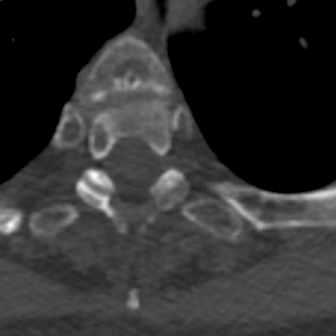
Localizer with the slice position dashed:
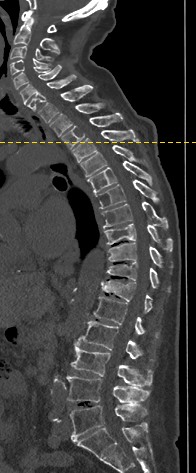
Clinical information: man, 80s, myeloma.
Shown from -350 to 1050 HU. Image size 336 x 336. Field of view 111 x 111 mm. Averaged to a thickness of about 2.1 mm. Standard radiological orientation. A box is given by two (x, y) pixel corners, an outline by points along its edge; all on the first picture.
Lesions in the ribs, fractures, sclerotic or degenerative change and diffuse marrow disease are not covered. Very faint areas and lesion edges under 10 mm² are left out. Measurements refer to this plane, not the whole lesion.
Top picture: axial CT slice, enlarged on the vertebra, conventional image; non-contrast, dual-layer spectral CT.
The slice cuts parts of T3, T4 and T5.
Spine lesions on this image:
Focal lytic lesion, 12 by 6 mm, at (115, 58)-(149, 77); about 50 HU inside. Focal lytic lesion, 5 by 4 mm, at (94, 132)-(105, 145).
Total: two focal lytic lesions. The largest measures 12 by 6 mm.